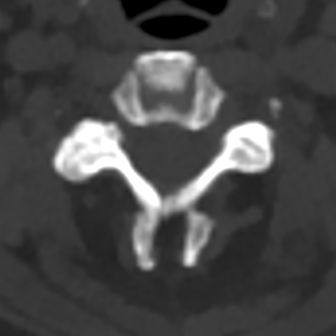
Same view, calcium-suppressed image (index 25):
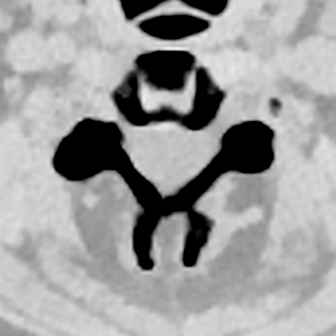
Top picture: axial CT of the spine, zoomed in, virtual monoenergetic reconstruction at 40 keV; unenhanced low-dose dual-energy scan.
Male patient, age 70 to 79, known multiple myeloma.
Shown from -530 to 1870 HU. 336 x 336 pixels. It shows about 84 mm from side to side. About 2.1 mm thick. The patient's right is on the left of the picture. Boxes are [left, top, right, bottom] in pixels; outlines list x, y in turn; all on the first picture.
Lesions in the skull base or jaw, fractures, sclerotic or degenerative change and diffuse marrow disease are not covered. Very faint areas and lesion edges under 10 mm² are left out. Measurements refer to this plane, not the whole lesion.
Levels in the slice: C2 and C3.
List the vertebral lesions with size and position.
No lytic lesion was outlined on this cut.